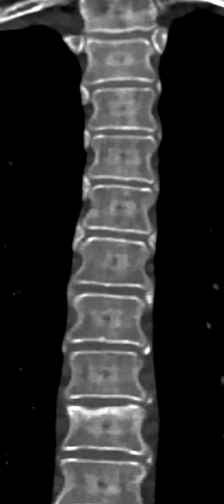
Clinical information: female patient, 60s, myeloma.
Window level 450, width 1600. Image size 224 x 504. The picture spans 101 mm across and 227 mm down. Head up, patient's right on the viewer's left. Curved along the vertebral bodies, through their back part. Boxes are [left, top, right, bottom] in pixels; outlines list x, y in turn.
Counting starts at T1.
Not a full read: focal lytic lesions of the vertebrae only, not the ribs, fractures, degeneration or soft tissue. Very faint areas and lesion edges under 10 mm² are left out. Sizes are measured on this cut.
Spine CT, coronal reformat, 40 keV virtual monoenergetic image; non-contrast, dual-layer spectral CT.
Levels shown: T1 to T10.
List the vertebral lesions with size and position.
- Partly shown osteolytic lesion, at [93, 0, 108, 13].
- Partly shown osteolytic lesion, at [133, 0, 149, 7].